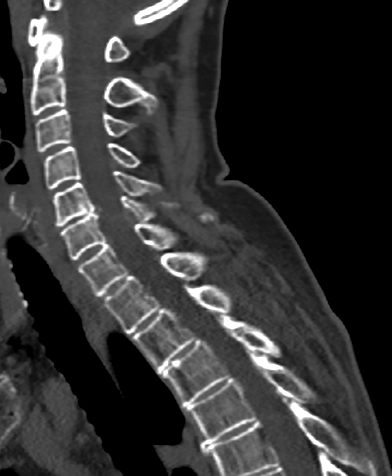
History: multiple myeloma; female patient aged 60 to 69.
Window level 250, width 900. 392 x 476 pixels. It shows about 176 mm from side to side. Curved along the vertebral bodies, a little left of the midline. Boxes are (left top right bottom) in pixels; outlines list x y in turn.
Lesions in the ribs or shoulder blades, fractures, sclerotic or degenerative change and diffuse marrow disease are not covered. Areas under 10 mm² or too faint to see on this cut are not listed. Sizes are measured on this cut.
Spine CT, sagittal reformat, standard (polyenergetic) image; unenhanced low-dose dual-energy scan.
Levels shown: C1 to T6.
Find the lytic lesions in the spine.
5 x 2 mm osteolytic lesion, at (39 80 49 86). Osteolytic lesion, 15 x 6 mm, seen as 2 separate areas, of which the first was measured, (140 333 165 361) and (161 315 180 337). 14 x 4 mm osteolytic lesion, at (174 370 191 398). 8 x 3 mm osteolytic lesion, at (246 335 261 344). 9 x 6 mm osteolytic lesion, at (205 417 218 434).
In all, five osteolytic lesions on this image.